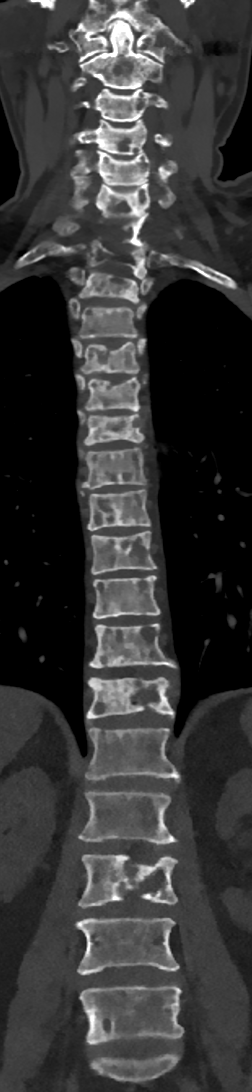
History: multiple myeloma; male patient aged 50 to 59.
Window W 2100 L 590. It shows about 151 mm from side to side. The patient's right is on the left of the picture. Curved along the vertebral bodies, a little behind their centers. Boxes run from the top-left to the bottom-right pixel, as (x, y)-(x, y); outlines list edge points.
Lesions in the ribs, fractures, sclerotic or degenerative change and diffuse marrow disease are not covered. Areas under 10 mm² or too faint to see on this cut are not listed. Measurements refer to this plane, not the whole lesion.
Coronal reconstruction of a spine CT, 40 keV virtual monoenergetic image; unenhanced low-dose dual-energy scan.
Levels shown: C1 to L5.
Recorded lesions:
- 13 x 9 mm focal lytic lesion, at (113, 61)-(133, 75).
- 8 x 4 mm focal lytic lesion, at (147, 71)-(159, 78).
- 7 x 5 mm focal lytic lesion, at (137, 99)-(144, 109).
- 10 x 7 mm focal lytic lesion, at (118, 138)-(130, 151).
- 7 x 4 mm focal lytic lesion, at (139, 158)-(146, 169).
- 20 x 14 mm focal lytic lesion, in 7 parts (size of the first), (109, 219)-(131, 247), (110, 264)-(133, 283), (108, 199)-(130, 213), (119, 254)-(134, 263), (81, 239)-(91, 255), (97, 252)-(104, 260) and (102, 236)-(106, 243).
- 8 x 3 mm focal lytic lesion, at (139, 190)-(144, 203).
- 6 x 3 mm focal lytic lesion, at (96, 283)-(102, 290).
- 10 x 8 mm focal lytic lesion, at (96, 350)-(110, 363).
- 8 x 4 mm focal lytic lesion, at (124, 352)-(131, 364).
- 11 x 6 mm focal lytic lesion, at (98, 395)-(115, 406).
- 10 x 5 mm focal lytic lesion, at (108, 422)-(123, 430).
- 6 x 5 mm focal lytic lesion, at (132, 418)-(139, 426).
- 9 x 5 mm focal lytic lesion, at (105, 472)-(117, 481).
- 6 x 5 mm focal lytic lesion, at (122, 473)-(131, 481).
- 10 x 4 mm focal lytic lesion, at (132, 453)-(138, 469).
- 11 x 7 mm focal lytic lesion, in 2 parts (size of the first), (97, 498)-(112, 512) and (94, 511)-(102, 525).
- 5 x 4 mm focal lytic lesion, at (107, 517)-(113, 523).
- 8 x 4 mm focal lytic lesion, at (134, 494)-(141, 506).
- 17 x 11 mm focal lytic lesion, in 3 parts (size of the first), (129, 537)-(147, 564), (121, 540)-(129, 548) and (106, 558)-(113, 566).
- 7 x 4 mm focal lytic lesion, at (97, 582)-(103, 593).
- 12 x 6 mm focal lytic lesion, at (137, 580)-(149, 598).
- 6 x 5 mm focal lytic lesion, at (100, 655)-(107, 664).
- 8 x 3 mm focal lytic lesion, at (116, 630)-(121, 641).
- 12 x 10 mm focal lytic lesion, at (139, 626)-(158, 644).
- 7 x 5 mm focal lytic lesion, at (149, 649)-(157, 658).
- 9 x 7 mm focal lytic lesion, at (94, 702)-(107, 713).
- 18 x 10 mm focal lytic lesion, at (131, 687)-(159, 704).
- 10 x 6 mm focal lytic lesion, at (145, 741)-(160, 751).
- 10 x 3 mm focal lytic lesion, at (96, 812)-(111, 817).
- 6 x 5 mm focal lytic lesion, at (92, 873)-(99, 883).
- 31 x 13 mm focal lytic lesion, in 2 parts (size of the first), outline (158, 870) (162, 870) (165, 876) (165, 881) (164, 886) (156, 891) (142, 893) (138, 897) (127, 897) (123, 896) (116, 889) (120, 882) (124, 883) (123, 887) (126, 891) (137, 889) (140, 882) (142, 882) (147, 877) (154, 875) and (123, 861)-(138, 884).
- 8 x 5 mm focal lytic lesion, at (90, 933)-(99, 946).
- 8 x 5 mm focal lytic lesion, at (152, 935)-(162, 945).
- 8 x 5 mm focal lytic lesion, at (103, 1019)-(110, 1032).